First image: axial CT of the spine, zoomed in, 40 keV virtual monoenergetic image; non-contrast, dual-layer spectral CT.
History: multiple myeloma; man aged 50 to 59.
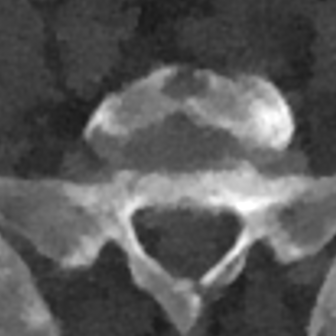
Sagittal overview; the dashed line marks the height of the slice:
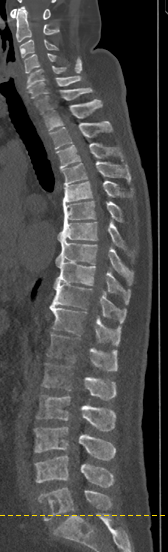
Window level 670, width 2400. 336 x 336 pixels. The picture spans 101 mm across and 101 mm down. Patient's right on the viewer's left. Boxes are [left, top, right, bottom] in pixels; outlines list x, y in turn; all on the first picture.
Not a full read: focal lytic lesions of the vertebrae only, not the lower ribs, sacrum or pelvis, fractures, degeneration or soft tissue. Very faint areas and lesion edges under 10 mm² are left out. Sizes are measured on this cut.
This is L5.
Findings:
Focal osteolytic lesion, 13 by 8 mm, at [162, 69, 205, 98].
Summary: one focal osteolytic lesion.